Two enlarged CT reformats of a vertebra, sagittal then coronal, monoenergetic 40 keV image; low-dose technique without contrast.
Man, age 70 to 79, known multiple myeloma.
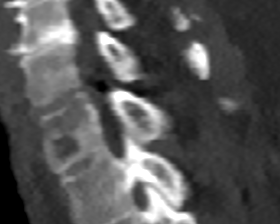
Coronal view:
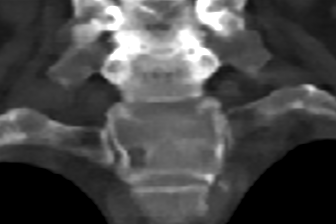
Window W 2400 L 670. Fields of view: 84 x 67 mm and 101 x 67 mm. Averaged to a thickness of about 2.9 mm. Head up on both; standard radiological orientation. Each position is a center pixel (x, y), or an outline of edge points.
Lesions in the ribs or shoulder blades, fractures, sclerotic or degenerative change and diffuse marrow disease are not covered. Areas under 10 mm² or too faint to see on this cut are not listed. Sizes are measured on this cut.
Region: cervical and thoracic spine.
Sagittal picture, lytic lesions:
Focal lytic lesion, 0.8 x 0.6 cm, at center (65, 146).
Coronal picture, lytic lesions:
- Focal lytic lesion, 0.7 x 0.6 cm, at center (136, 156).
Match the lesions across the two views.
The lesion at center (65, 146) (sagittal) is the one at center (136, 156) (coronal): 7 mm front to back, 6 mm side to side, 6 mm tall.